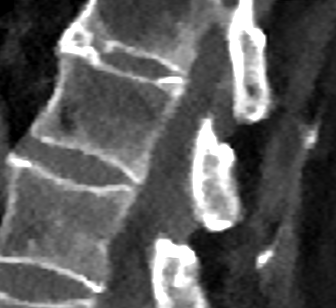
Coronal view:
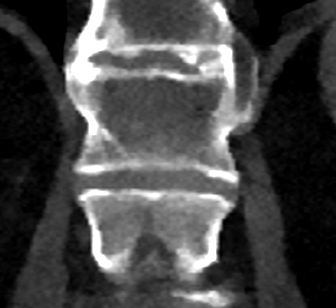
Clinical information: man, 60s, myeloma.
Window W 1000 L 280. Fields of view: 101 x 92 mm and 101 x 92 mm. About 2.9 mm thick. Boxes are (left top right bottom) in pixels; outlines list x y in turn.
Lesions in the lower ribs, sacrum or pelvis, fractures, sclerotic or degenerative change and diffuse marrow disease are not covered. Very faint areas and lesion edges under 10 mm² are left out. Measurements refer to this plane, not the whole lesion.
Two enlarged CT reformats of a vertebra, sagittal then coronal, 40 keV virtual monoenergetic image; low-dose, no contrast.
The pictures show the thoracic and lumbar spine.
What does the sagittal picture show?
Focal lytic lesion, partly visible, at (97 0 187 41). 34 x 23 mm focal lytic lesion, outline (75 59 164 91 169 99 155 114 158 126 139 143 126 142 119 148 102 148 91 141 81 118 75 120 72 133 65 133 59 125 58 107).
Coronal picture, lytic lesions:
Focal lytic lesion, partly visible, outline (108 0 202 0 205 25 199 29 197 37 193 37 191 27 182 43 171 35 166 38 139 37 133 27 121 24 118 9). 39 x 25 mm focal lytic lesion, seen as 2 separate areas, of which the first was measured, outline (131 77 150 81 165 77 187 86 221 82 218 106 208 112 208 144 196 150 201 160 184 152 174 155 171 141 168 152 165 147 130 152 121 137 105 127 98 117 102 107 98 95 92 96 95 83) and (102 141 114 160).